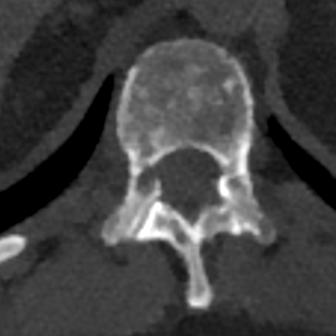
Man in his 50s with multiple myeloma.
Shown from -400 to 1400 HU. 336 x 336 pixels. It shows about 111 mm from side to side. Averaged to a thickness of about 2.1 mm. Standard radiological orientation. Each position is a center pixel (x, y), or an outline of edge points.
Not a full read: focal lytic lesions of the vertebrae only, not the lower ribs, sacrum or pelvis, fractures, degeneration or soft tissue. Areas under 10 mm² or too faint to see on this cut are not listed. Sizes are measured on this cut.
Axial CT slice, enlarged on the vertebra, virtual monoenergetic reconstruction at 40 keV; non-contrast, dual-layer spectral CT.
Region: thoracic and lumbar spine.
Spine lesions on this image:
Focal lytic lesion, 8 mm, at center (144, 178).
Focal lytic lesion, 10 mm, at center (228, 118).